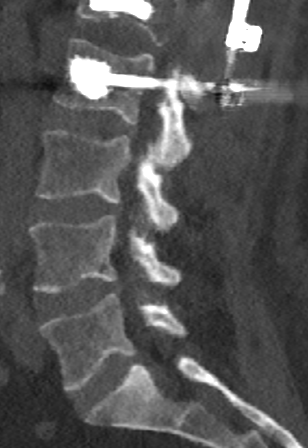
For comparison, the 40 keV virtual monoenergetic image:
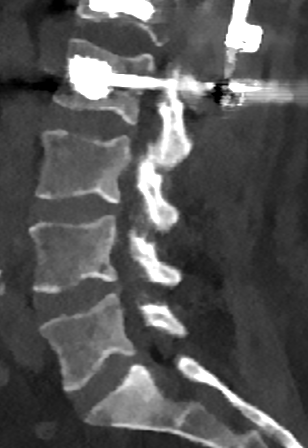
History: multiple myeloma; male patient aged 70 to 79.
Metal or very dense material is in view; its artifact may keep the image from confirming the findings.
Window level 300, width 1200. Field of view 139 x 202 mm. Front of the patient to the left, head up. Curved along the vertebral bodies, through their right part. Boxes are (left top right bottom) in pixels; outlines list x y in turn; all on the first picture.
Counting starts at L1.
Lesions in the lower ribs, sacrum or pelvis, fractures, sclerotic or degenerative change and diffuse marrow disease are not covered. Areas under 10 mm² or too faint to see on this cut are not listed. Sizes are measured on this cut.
Top picture: sagittal CT reformat of the spine, virtual monoenergetic reconstruction at 80 keV; low-dose, no contrast.
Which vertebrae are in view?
Levels shown: L1 to L5.
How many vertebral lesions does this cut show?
No lytic lesion is recorded on this cut.